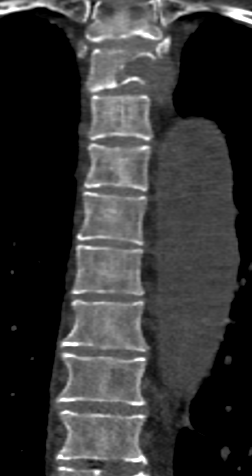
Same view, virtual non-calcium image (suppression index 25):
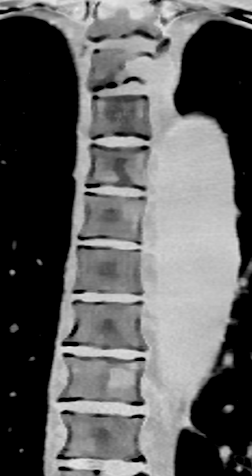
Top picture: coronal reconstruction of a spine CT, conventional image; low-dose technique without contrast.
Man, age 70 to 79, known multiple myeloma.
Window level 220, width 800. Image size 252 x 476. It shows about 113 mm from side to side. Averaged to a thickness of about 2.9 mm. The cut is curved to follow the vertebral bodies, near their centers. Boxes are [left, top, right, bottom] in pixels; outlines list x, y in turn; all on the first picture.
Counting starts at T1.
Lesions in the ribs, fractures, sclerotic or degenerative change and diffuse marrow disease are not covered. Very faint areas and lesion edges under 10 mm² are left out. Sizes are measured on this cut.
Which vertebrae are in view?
Vertebrae in view: T1 to T10.
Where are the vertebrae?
T1: [87, 0, 162, 41]; T2: [87, 49, 155, 90]; T3: [89, 96, 152, 139]; T4: [84, 144, 148, 189]; T5: [78, 192, 146, 244]; T6: [74, 246, 142, 294]; T7: [63, 299, 146, 350]; T8: [58, 353, 144, 405]; T9: [57, 411, 146, 462]; T10: [58, 468, 145, 475]
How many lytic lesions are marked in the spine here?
Three focal lytic lesions.
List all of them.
- Focal lytic lesion, 7 by 6 mm, at [100, 3, 114, 16].
- Focal lytic lesion, 7 by 6 mm, at [130, 5, 142, 19].
- Focal lytic lesion, 18 by 11 mm, at [115, 57, 151, 82].